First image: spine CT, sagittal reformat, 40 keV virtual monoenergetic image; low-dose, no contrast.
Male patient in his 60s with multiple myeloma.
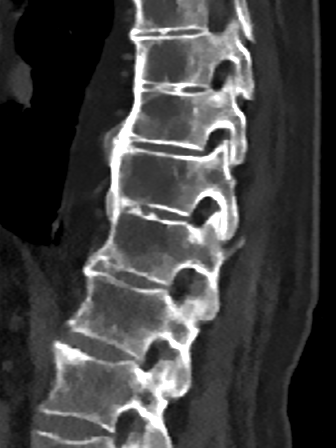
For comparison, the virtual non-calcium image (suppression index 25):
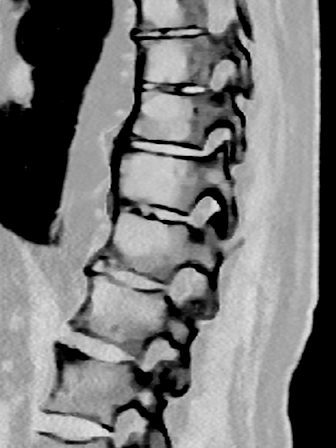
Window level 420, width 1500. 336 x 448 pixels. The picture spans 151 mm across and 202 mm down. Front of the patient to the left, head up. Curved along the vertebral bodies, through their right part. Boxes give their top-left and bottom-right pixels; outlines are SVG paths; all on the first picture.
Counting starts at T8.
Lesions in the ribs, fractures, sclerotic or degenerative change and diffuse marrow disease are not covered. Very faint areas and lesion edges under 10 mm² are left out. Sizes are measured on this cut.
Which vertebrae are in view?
Levels shown: T8 to L3.
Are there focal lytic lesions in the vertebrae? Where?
Partly shown focal lytic lesion, at x1=143 y1=0 x2=177 y2=25.
2.0 x 1.7 cm focal lytic lesion, outline M166 40H172L175 44L183 47L186 54L184 75L176 81H171L166 76L162 80H153L148 72V52L153 45H160Z.
1.7 x 1.3 cm focal lytic lesion, at x1=143 y1=95 x2=179 y2=123.
3.1 x 2.2 cm focal lytic lesion, outline M143 155L172 158L175 164L181 160L186 162V176L178 184L181 195L177 203H155L150 195L133 199L124 192V177L130 171L133 156Z.
0.6 x 0.5 cm focal lytic lesion, at x1=207 y1=171 x2=218 y2=181.
2.4 x 1.8 cm focal lytic lesion, outline M122 214L165 224L164 244L160 246V249L159 245L155 243L147 248L146 253L127 254L120 250L114 237L117 222Z.
3.6 x 2.0 cm focal lytic lesion, outline M97 280L113 284L125 292L130 290L138 295L148 296L160 308L156 316L160 326L155 327L152 323L148 327L141 325L129 334L120 325L118 330L116 323L106 328L103 311H99L97 317L92 319L94 304L91 298Z.
0.6 x 0.5 cm focal lytic lesion, at x1=139 y1=392 x2=150 y2=403.